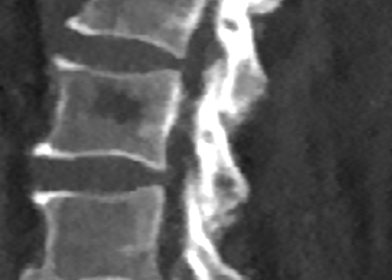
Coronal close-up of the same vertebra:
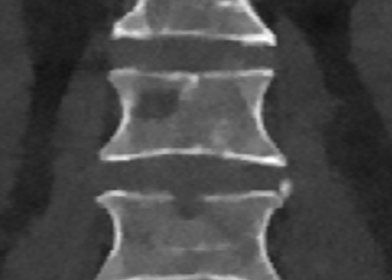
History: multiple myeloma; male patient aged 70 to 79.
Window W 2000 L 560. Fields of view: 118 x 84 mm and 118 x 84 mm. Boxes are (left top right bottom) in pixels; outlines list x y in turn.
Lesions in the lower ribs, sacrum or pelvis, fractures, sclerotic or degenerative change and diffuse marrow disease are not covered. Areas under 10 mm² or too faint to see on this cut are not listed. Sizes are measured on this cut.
Sagittal and coronal CT close-ups of one vertebra, virtual monoenergetic reconstruction at 40 keV; low-dose technique without contrast.
Region: lumbar spine.
Centered on L2. Neighbors in view: L1 and L3.
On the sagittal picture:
[{"label": "osteolytic lesion", "size": "16 mm", "location": "(93 83 139 124)"}]
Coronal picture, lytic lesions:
[{"label": "osteolytic lesion", "size": "14 mm", "location": "(135 88 178 121)"}]
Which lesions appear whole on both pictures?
The lesion at (93 83 139 124) (sagittal) is the one at (135 88 178 121) (coronal): 14 mm front to back, 13 mm side to side, 12 mm tall.